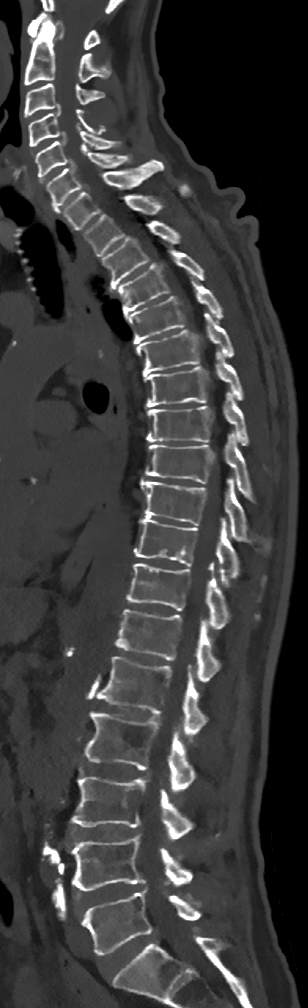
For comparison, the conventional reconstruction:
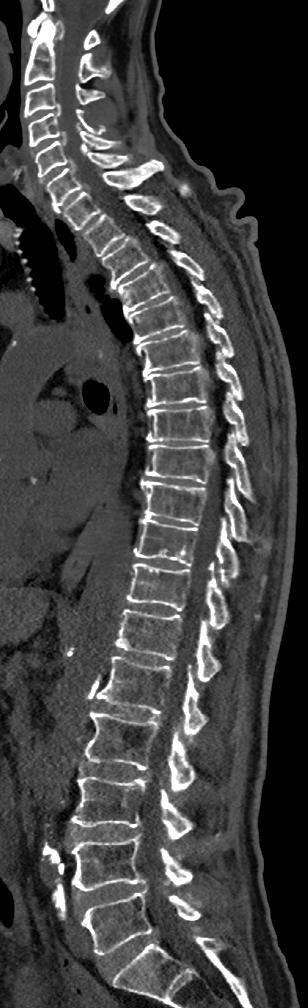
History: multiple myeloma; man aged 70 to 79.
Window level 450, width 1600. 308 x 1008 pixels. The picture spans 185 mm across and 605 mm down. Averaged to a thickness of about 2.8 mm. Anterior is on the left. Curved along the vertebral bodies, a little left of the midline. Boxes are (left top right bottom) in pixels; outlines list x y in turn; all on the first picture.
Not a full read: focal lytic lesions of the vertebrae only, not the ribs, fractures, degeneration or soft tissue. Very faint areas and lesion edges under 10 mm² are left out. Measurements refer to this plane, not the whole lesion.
First image: sagittal reconstruction of a spine CT, monoenergetic 40 keV image; low-dose technique without contrast.
Levels shown: C1 to L5.
Vertebrae:
C1: (28 13 98 50); C2: (24 20 110 84); C3: (24 84 103 116); C4: (28 109 104 145); C5: (35 128 116 177); C6: (47 153 130 212); C7: (63 160 163 229); T1: (84 185 189 255); T2: (102 222 178 287); T3: (118 251 202 314); T4: (128 282 222 343); T5: (136 313 233 376); T6: (146 352 242 406); T7: (147 393 248 446); T8: (147 433 252 498); T9: (141 478 249 540); T10: (134 519 240 584); T11: (128 564 229 627); T12: (115 610 219 681); L1: (96 657 206 736); L2: (85 713 194 789); L3: (71 777 191 839); L4: (71 837 191 890); L5: (82 892 199 954)
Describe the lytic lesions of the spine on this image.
11 x 5 mm lytic lesion, at (34 59 48 72). 5 x 4 mm lytic lesion, at (49 126 56 133). 8 x 4 mm lytic lesion, at (54 147 61 158). Lytic lesion, 7 x 4 mm, at (84 200 92 209). 9 x 5 mm lytic lesion, at (137 289 147 299). Lytic lesion, 16 x 6 mm, at (143 525 156 549). 9 x 5 mm lytic lesion, at (129 618 142 626). Lytic lesion, 13 x 7 mm, at (123 734 142 747). 21 x 7 mm lytic lesion, at (129 789 141 822).
Total: nine lytic lesions. The largest measures 21 x 7 mm.